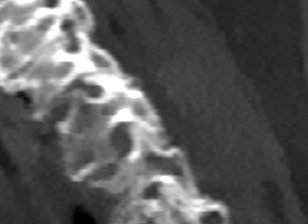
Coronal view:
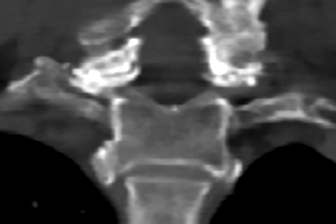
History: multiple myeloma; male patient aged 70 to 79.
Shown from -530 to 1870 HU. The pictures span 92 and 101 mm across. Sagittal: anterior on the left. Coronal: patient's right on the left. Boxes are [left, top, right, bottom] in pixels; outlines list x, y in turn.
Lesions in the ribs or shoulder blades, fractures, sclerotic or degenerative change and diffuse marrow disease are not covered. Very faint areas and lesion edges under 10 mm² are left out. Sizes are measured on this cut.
Sagittal and coronal CT close-ups of one vertebra, monoenergetic 40 keV image; low-dose technique without contrast.
Cervical and thoracic spine.
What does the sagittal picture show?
Focal lytic lesion, 8 x 4 mm, at [71, 151, 94, 168].
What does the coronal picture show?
- Focal lytic lesion, 7 x 4 mm, at [196, 106, 217, 123].
- Focal lytic lesion, 7 x 4 mm, at [200, 151, 221, 164].
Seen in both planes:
The lesion at [71, 151, 94, 168] (sagittal) is the one at [200, 151, 221, 164] (coronal): 7 mm front to back, 6 mm side to side, 5 mm tall.